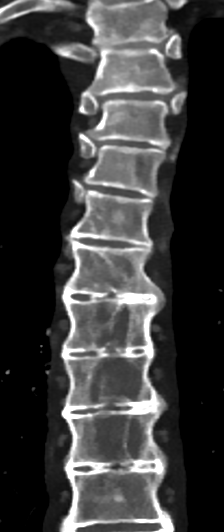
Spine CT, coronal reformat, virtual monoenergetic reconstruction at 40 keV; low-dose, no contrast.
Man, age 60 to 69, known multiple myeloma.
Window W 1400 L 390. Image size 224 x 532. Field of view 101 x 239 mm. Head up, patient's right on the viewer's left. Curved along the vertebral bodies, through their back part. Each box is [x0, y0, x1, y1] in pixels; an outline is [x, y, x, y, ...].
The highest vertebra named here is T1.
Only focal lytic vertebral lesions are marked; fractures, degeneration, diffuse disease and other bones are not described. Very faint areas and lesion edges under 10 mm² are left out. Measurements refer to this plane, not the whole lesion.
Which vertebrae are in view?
Vertebrae in view: T1 to T10.
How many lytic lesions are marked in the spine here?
Three lytic lesions.
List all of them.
- 12 x 6 mm lytic lesion, at [136, 157, 148, 183].
- 27 x 20 mm lytic lesion, in 2 parts (size of the first), outline [105, 358, 108, 360, 124, 358, 141, 369, 136, 399, 125, 395, 99, 395, 96, 401, 90, 399, 90, 386, 96, 374, 93, 371, 94, 367, 98, 365, 98, 361] and [96, 303, 129, 346].
- 26 x 20 mm lytic lesion, outline [113, 415, 125, 415, 127, 426, 132, 419, 135, 419, 143, 427, 143, 431, 139, 434, 139, 453, 136, 458, 132, 457, 127, 450, 129, 440, 127, 432, 122, 433, 125, 458, 106, 459, 103, 456, 100, 459, 96, 454, 94, 419].